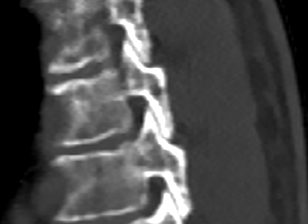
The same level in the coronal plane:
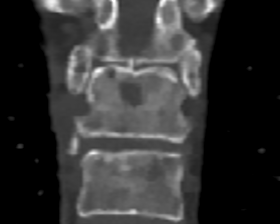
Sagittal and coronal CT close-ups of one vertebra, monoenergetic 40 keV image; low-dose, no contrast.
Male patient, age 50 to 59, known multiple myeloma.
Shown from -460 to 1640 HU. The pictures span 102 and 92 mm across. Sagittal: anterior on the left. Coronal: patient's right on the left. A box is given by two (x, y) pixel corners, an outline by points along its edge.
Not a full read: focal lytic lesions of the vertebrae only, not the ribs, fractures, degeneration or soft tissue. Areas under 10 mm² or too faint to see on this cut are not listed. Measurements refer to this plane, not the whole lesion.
The pictures show the thoracic spine.
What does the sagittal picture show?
[{"label": "focal lytic lesion", "size": "5 x 4 mm", "location": "(84, 39)-(98, 52)"},
{"label": "focal lytic lesion", "size": "9 x 5 mm", "location": "seen as 2 separate areas, of which the first was measured, (95, 117)-(119, 132) and (76, 132)-(92, 138)"},
{"label": "focal lytic lesion", "size": "11 x 8 mm", "location": "(77, 188)-(106, 214)"}]
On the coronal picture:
[{"label": "focal lytic lesion", "size": "10 x 5 mm", "location": "outline (83, 102) (90, 105) (91, 116) (99, 117) (102, 125) (97, 129) (89, 129) (86, 125) (90, 120) (89, 117) (79, 114) (79, 108)"},
{"label": "focal lytic lesion", "size": "10 x 7 mm", "location": "(119, 82)-(141, 105)"},
{"label": "focal lytic lesion", "size": "7 x 5 mm", "location": "(148, 161)-(162, 180)"}]